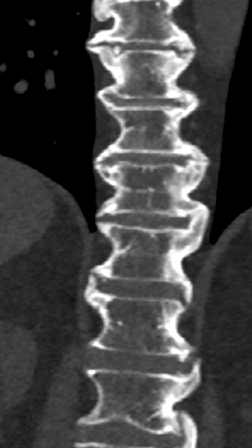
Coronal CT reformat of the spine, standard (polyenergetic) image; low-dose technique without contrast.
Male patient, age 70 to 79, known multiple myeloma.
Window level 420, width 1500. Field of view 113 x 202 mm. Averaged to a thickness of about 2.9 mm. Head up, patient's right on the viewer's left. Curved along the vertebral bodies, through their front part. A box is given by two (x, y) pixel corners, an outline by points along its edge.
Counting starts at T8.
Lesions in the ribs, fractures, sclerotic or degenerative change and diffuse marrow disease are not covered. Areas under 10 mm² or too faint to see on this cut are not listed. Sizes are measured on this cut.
The image shows T8 to L3.
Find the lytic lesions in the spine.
1.0 x 0.7 cm lytic lesion, at (138, 2)-(158, 16). 1.2 x 0.6 cm lytic lesion, at (140, 72)-(163, 93). 1.3 x 0.8 cm lytic lesion, outline (153, 111) (159, 111) (163, 116) (159, 137) (145, 136) (148, 123) (145, 121) (145, 115) (150, 114). 2.3 x 1.8 cm lytic lesion, outline (164, 168) (170, 170) (161, 178) (163, 190) (169, 196) (167, 208) (156, 207) (152, 203) (154, 193) (160, 192) (153, 186) (132, 188) (127, 184) (127, 176) (137, 169) (139, 169) (141, 173) (145, 173) (147, 171) (152, 172) (154, 169). Lytic lesion, 0.8 x 0.6 cm, at (144, 337)-(161, 349). Lytic lesion, 1.0 x 0.7 cm, seen as 2 separate areas, of which the first was measured, (136, 380)-(157, 399) and (123, 386)-(133, 393).
Summary: six lytic lesions. The largest measures 2.3 x 1.8 cm.